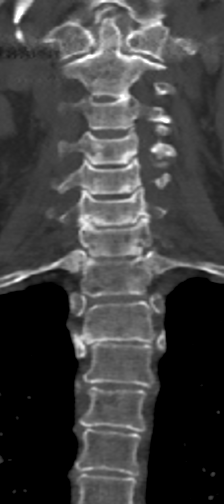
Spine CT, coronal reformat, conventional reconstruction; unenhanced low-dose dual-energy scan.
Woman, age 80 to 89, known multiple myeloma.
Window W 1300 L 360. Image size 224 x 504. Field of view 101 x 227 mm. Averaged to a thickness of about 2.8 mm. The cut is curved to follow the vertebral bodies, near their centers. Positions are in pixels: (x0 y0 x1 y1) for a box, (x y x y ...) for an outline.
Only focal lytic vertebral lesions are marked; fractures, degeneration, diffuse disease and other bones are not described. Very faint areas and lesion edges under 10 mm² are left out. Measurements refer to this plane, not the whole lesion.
The image shows C1 to T6.
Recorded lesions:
[{"label": "focal osteolytic lesion", "size": "12 x 8 mm", "location": "seen as 2 separate areas, of which the first was measured, (95 397 115 419) and (103 383 115 388)", "density": "mean about 80 HU"}]